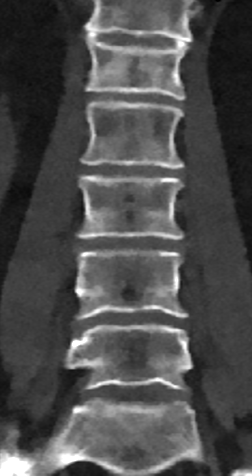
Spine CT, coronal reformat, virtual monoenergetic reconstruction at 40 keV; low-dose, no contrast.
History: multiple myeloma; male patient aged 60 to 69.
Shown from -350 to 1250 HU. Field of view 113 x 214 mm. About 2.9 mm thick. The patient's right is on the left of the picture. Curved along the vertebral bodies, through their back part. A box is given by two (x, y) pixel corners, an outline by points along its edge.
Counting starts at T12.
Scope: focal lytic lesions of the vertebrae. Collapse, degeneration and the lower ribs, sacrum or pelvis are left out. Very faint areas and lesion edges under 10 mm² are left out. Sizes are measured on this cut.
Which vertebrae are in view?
Vertebrae in view: T12 to L5.
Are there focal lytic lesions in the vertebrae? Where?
13 x 9 mm focal osteolytic lesion, outline (133, 58) (138, 58) (136, 67) (142, 72) (147, 73) (146, 79) (141, 79) (135, 86) (132, 86) (130, 83) (131, 78) (128, 75) (130, 72) (127, 69).
11 x 8 mm focal osteolytic lesion, at (96, 119)-(116, 140).
10 x 6 mm focal osteolytic lesion, at (154, 117)-(167, 136).
9 x 8 mm focal osteolytic lesion, at (121, 285)-(140, 304).
13 x 9 mm focal osteolytic lesion, at (122, 348)-(148, 368).